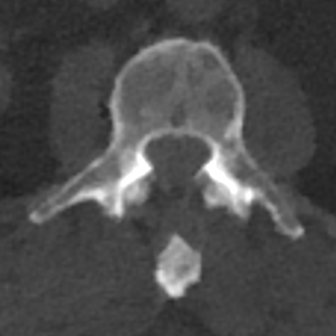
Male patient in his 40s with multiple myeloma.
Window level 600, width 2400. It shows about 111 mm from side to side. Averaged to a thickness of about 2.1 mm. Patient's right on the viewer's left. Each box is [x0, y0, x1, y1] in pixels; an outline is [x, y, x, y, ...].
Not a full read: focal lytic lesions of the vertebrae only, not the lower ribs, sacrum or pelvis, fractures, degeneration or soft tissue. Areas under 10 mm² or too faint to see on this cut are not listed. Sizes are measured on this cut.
Axial CT of the spine, zoomed in, virtual monoenergetic reconstruction at 40 keV; low-dose technique without contrast.
Lumbar spine.
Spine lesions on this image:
- 6 mm focal osteolytic lesion, at [172, 105, 182, 123].